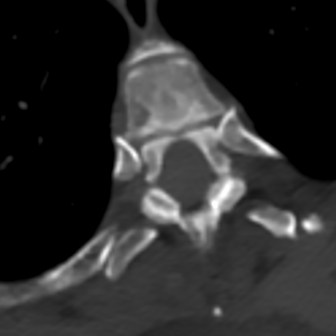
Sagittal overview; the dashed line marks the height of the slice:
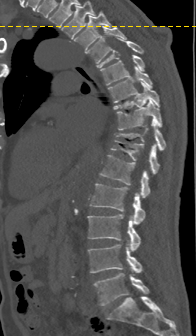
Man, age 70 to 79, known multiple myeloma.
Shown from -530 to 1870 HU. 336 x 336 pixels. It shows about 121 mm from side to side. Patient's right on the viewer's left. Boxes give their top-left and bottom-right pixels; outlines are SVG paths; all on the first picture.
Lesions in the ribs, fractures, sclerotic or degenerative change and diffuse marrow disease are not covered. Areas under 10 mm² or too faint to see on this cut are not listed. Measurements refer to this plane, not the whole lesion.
First image: axial CT slice, enlarged on the vertebra, virtual monoenergetic reconstruction at 40 keV; unenhanced low-dose dual-energy scan.
Levels in the slice: T2, T3, T4 and T5.
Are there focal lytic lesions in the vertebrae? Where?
Focal lytic lesion, 7 x 4 mm, at x1=136 y1=108 x2=148 y2=125.